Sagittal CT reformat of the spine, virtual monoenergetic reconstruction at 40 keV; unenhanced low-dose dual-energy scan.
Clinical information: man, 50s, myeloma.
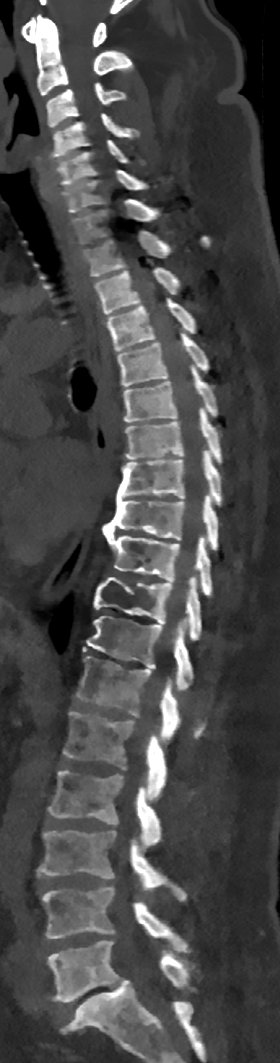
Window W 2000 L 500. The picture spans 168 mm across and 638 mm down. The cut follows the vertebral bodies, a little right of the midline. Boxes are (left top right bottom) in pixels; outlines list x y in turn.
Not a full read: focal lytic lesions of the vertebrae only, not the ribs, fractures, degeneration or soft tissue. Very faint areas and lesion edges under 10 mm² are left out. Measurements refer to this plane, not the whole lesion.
The image shows C1 to L5.
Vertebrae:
C1: (21 17 105 46)
C2: (36 16 131 94)
C3: (46 83 126 126)
C4: (52 113 137 157)
C5: (59 140 127 184)
C6: (62 169 144 212)
C7: (71 199 155 243)
T1: (83 231 210 275)
T2: (94 268 179 314)
T3: (107 299 196 350)
T4: (117 333 209 386)
T5: (124 366 217 421)
T6: (125 409 221 462)
T7: (119 451 220 505)
T8: (104 496 217 549)
T9: (102 528 210 594)
T10: (93 578 201 639)
T11: (86 617 193 688)
T12: (76 657 202 740)
L1: (63 712 166 799)
L2: (49 771 160 845)
L3: (38 831 185 899)
L4: (42 888 187 950)
L5: (47 941 188 1001)
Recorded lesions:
Osteolytic lesion, 9 x 5 mm, at (68 164 75 177).
Osteolytic lesion, 8 x 4 mm, at (119 334 130 343).
Osteolytic lesion, 9 x 6 mm, at (136 406 147 416).
Osteolytic lesion, 4 x 3 mm, at (141 464 147 469).
Osteolytic lesion, 10 x 6 mm, at (130 542 142 553).
Osteolytic lesion, 6 x 3 mm, at (133 561 141 568).
Osteolytic lesion, 33 x 16 mm, outline (111 581 122 587 128 594 135 593 129 584 144 589 147 594 155 600 153 606 149 610 146 610 139 606 123 608 117 604 107 603 101 595 103 589).
Osteolytic lesion, 13 x 8 mm, at (88 666 103 686).
Osteolytic lesion, 6 x 2 mm, at (114 676 124 679).
Osteolytic lesion, 5 x 4 mm, at (75 745 83 751).
Osteolytic lesion, 6 x 5 mm, at (80 728 88 736).
Osteolytic lesion, 12 x 9 mm, at (63 776 80 791).
Osteolytic lesion, 7 x 3 mm, at (88 804 98 808).
Osteolytic lesion, 10 x 7 mm, at (55 840 70 851).
Osteolytic lesion, 12 x 8 mm, at (50 899 65 915).